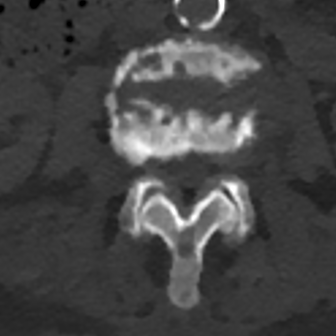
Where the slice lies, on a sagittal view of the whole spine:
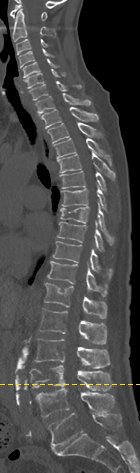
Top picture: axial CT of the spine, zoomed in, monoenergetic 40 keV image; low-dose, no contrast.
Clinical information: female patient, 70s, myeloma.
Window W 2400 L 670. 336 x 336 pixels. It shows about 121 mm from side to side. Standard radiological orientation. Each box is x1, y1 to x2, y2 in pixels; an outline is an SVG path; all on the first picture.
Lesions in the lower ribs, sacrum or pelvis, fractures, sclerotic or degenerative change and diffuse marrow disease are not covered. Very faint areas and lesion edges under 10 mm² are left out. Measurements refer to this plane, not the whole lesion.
Levels in the slice: L3 and L4.
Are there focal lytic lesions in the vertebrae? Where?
13 by 9 mm focal osteolytic lesion, in 3 parts (size of the first), x1=123 y1=75 x2=147 y2=111, x1=116 y1=88 x2=120 y2=114 and x1=140 y1=55 x2=152 y2=65. 6 by 4 mm focal osteolytic lesion, at x1=178 y1=242 x2=190 y2=257.
Summary: two focal osteolytic lesions. The largest measures 13 by 9 mm.